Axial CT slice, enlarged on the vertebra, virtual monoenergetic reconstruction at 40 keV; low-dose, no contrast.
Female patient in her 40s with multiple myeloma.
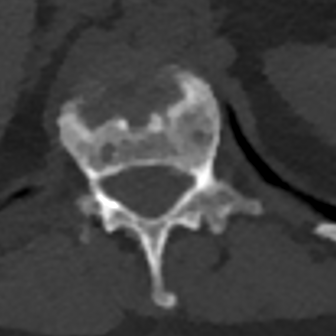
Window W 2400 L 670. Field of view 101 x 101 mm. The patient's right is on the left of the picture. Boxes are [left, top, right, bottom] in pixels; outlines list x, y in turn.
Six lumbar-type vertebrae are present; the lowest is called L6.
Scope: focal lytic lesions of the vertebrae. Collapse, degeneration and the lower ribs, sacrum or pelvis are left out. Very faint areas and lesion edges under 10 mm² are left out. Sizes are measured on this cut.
Lumbar spine.
Vertebra: [57, 75, 260, 307].
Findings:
Lytic lesion, 6 mm, at [102, 143, 114, 161].
Summary: one lytic lesion.